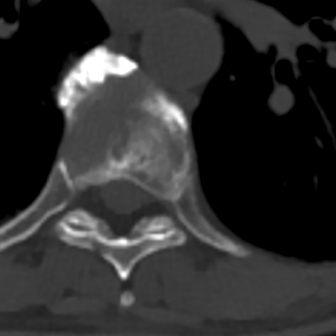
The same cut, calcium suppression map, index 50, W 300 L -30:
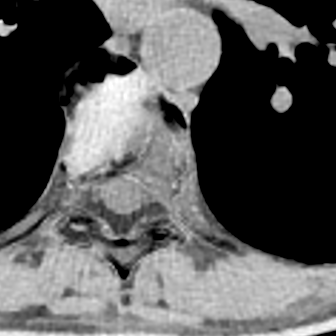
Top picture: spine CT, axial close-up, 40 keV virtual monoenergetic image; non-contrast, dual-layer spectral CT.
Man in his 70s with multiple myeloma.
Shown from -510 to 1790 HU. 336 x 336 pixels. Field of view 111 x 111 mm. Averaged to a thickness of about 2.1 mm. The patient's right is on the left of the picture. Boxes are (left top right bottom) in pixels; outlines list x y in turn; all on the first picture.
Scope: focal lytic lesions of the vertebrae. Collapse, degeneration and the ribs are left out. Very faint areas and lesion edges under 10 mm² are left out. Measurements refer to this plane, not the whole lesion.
The slice lies in the thoracic spine.
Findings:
No focal lytic lesion is marked on this image.